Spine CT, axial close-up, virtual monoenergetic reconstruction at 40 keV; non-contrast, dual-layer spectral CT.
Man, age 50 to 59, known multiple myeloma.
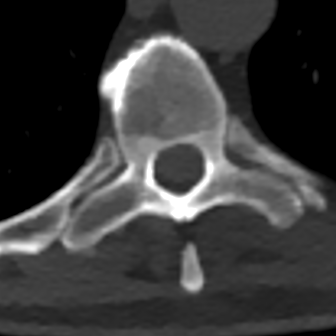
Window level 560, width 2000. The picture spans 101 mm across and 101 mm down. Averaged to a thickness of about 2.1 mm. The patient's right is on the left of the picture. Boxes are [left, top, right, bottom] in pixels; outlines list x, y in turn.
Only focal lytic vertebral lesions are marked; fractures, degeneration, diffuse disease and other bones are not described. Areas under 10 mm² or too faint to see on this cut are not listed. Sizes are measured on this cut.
Thoracic spine.
Levels in the slice: T5 and T6.
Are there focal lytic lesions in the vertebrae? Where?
No lytic lesion was outlined on this cut.